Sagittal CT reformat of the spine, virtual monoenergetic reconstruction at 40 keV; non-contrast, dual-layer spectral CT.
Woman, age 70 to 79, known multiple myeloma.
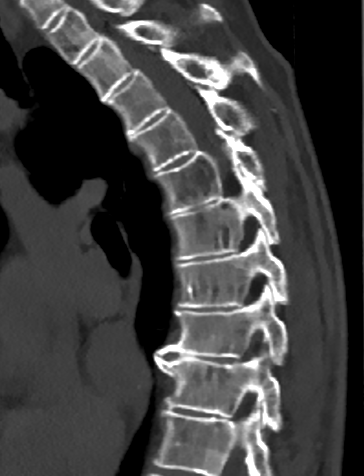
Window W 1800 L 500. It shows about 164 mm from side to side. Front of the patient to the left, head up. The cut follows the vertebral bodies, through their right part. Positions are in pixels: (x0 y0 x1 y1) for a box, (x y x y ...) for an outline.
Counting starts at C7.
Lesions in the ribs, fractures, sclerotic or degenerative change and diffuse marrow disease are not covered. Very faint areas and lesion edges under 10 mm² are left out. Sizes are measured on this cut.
Vertebrae in view: C7 to T10.
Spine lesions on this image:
7 x 3 mm focal lytic lesion, at (63 45 78 51). 9 x 5 mm focal lytic lesion, at (187 63 204 77). Focal lytic lesion, 12 x 8 mm, in 2 parts (size of the first), (158 140 180 159) and (160 128 168 137). 16 x 9 mm focal lytic lesion, at (194 160 213 194). 4 x 3 mm focal lytic lesion, at (197 215 204 224). Focal lytic lesion, 10 x 3 mm, at (222 226 228 247). Focal lytic lesion, 6 x 2 mm, at (213 286 217 298). 6 x 5 mm focal lytic lesion, at (180 429 191 442).
Total: eight focal lytic lesions. The largest measures 16 x 9 mm.